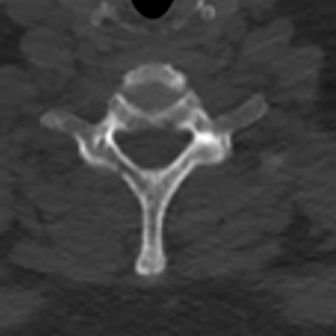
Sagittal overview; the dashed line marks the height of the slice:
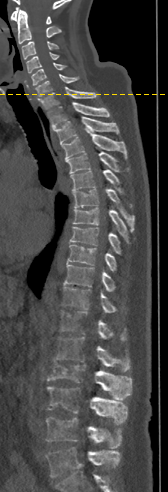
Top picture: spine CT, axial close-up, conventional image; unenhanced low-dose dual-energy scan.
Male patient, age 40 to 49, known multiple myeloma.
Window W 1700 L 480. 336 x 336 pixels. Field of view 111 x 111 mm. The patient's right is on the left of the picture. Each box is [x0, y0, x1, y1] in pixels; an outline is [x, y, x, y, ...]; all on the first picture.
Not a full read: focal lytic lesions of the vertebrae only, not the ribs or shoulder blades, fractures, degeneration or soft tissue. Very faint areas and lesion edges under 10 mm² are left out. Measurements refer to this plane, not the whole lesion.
Levels in the slice: C6 and C7.
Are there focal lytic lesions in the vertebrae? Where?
No focal lytic lesion is marked on this image.